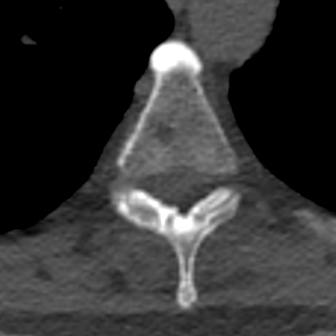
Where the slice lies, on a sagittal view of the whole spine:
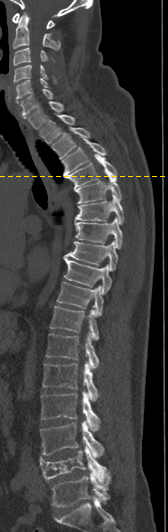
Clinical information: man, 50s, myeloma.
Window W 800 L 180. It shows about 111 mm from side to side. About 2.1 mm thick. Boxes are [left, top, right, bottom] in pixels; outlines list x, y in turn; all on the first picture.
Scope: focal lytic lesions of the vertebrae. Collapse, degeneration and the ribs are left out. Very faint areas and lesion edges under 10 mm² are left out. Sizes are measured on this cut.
First image: transverse CT image centered on the spine, virtual monoenergetic reconstruction at 120 keV; non-contrast, dual-layer spectral CT.
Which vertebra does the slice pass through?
Levels in the slice: T4 and T5.
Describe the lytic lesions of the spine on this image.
Focal lytic lesion, 7 mm, at [156, 125, 172, 144].